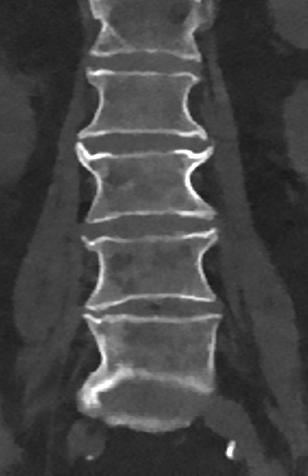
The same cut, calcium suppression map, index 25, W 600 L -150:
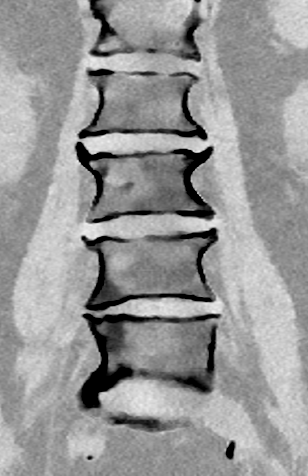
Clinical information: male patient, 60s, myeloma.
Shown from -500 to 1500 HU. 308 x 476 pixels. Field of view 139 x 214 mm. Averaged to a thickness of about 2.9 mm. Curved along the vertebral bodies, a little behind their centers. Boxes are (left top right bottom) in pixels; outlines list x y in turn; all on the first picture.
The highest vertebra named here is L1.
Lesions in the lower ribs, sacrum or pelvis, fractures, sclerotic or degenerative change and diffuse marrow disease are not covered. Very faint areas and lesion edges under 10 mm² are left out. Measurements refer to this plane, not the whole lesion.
First image: coronal reconstruction of a spine CT, monoenergetic 40 keV image; unenhanced low-dose dual-energy scan.
Vertebrae in view: L1 to L5.
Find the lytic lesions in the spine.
[{"label": "focal lytic lesion", "size": "partly visible", "location": "seen as 3 separate areas, outline (108 0 191 0 191 9 180 24 183 28 180 38 172 42 176 43 175 49 162 47 156 37 154 43 149 40 137 48 137 42 127 43 123 35 110 25 108 18 114 2 109 4), (111 35 117 46) and (99 45 109 50)"}]